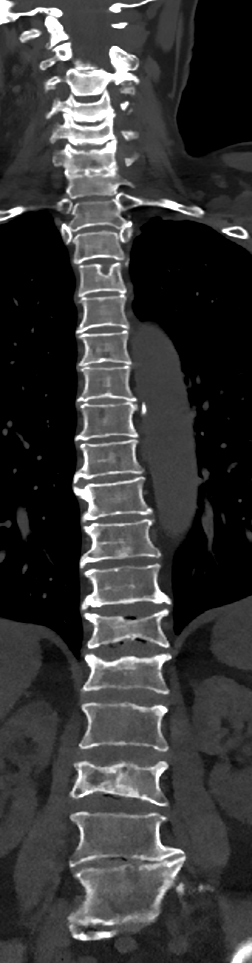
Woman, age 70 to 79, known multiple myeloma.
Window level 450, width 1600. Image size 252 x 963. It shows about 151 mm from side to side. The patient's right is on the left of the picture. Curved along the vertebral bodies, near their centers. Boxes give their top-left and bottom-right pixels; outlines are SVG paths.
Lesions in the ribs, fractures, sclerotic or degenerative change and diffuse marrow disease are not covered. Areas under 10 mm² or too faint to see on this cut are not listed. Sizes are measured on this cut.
Coronal CT reformat of the spine, virtual monoenergetic reconstruction at 40 keV; non-contrast, dual-layer spectral CT.
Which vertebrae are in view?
Levels shown: C1 to L5.
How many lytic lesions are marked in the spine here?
Five lytic lesions.
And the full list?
- Lytic lesion, 0.6 x 0.3 cm, at x1=99 y1=128 x2=107 y2=133.
- Lytic lesion, 0.5 x 0.3 cm, at x1=79 y1=248 x2=84 y2=256.
- Lytic lesion, 0.4 x 0.3 cm, at x1=104 y1=352 x2=109 y2=357.
- Lytic lesion, 0.6 x 0.3 cm, at x1=99 y1=408 x2=104 y2=417.
- Lytic lesion, 0.9 x 0.7 cm, at x1=91 y1=771 x2=102 y2=784.